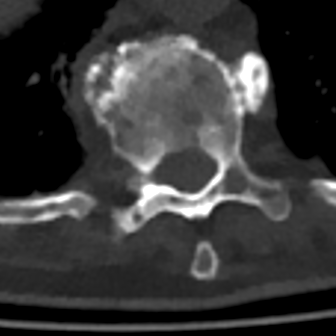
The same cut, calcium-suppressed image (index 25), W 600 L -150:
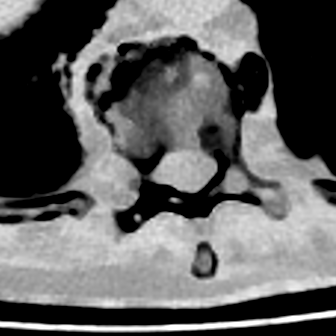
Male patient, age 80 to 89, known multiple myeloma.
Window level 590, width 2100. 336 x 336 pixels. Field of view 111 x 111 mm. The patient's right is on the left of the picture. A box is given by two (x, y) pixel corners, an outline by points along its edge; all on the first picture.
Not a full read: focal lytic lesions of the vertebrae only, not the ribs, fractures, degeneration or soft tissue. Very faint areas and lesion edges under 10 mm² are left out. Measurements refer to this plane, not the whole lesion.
Top picture: axial CT of the spine, zoomed in, virtual monoenergetic reconstruction at 40 keV; unenhanced low-dose dual-energy scan.
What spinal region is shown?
Thoracic spine.
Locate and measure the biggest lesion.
Lytic lesion, 6 x 4 mm, at (185, 111)-(201, 122).